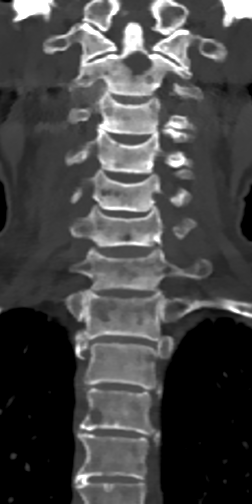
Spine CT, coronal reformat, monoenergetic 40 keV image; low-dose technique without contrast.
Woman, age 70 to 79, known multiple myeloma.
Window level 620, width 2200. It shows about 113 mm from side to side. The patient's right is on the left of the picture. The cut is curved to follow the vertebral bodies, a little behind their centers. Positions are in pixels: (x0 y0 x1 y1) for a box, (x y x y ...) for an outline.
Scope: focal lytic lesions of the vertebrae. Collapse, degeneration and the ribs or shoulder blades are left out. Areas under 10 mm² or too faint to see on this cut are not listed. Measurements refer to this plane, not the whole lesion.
Levels shown: C1 to T5.
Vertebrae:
C1: (43 23 226 67); C2: (71 23 200 97); C3: (69 91 192 134); C4: (67 128 189 172); C5: (71 169 190 211); C6: (69 207 194 246); C7: (73 250 211 289); T1: (84 292 160 340); T2: (84 343 156 388); T3: (80 389 151 433); T4: (77 434 148 479); T5: (76 481 146 503)
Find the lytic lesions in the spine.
Lytic lesion, 14 mm, at (119 54 150 74).
Lytic lesion, 11 mm, at (93 301 116 321).
Lytic lesion, 7 mm, at (91 408 103 423).
Lytic lesion, 5 mm, at (91 459 100 466).